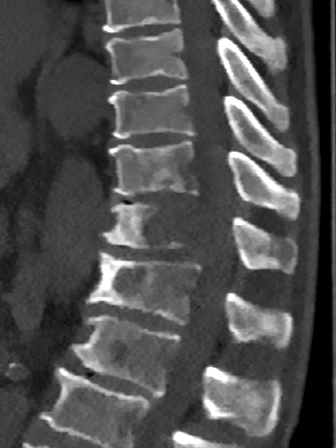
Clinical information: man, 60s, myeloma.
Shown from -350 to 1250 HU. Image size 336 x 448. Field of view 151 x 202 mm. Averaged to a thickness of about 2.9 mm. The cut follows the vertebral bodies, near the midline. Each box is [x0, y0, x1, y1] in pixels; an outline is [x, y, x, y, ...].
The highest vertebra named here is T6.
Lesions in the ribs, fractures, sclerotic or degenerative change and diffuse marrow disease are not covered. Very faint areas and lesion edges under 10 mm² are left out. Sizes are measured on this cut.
Sagittal reconstruction of a spine CT, 40 keV virtual monoenergetic image; low-dose, no contrast.
Vertebrae in view: T6 to L2.
Levels:
T6: [248, 0, 273, 15]
T7: [103, 0, 284, 70]
T8: [105, 30, 288, 129]
T9: [108, 86, 295, 175]
T10: [109, 141, 299, 218]
T11: [103, 202, 297, 272]
T12: [87, 253, 291, 346]
L1: [72, 317, 280, 436]
L2: [42, 368, 239, 447]
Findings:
[{"label": "focal osteolytic lesion", "size": "27 x 19 mm", "location": "outline [162, 205, 190, 205, 195, 210, 193, 238, 190, 244, 164, 240, 160, 244, 151, 246, 147, 242, 142, 235, 144, 222]"},
{"label": "focal osteolytic lesion", "size": "16 x 11 mm", "location": "[116, 267, 145, 292]"},
{"label": "focal osteolytic lesion", "size": "8 x 7 mm", "location": "[114, 344, 130, 361]"}]